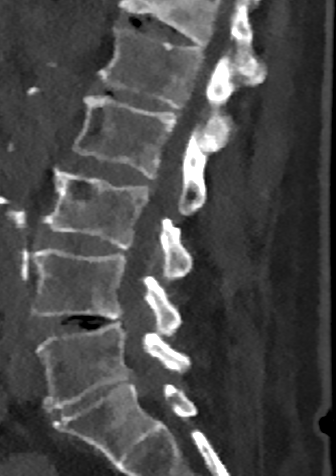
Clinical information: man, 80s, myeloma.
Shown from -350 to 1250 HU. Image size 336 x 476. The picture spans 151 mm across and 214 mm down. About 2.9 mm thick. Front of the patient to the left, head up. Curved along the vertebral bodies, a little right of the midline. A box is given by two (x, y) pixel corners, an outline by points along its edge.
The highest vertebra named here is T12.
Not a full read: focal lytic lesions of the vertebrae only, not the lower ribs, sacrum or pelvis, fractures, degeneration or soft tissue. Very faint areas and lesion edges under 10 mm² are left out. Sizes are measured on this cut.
Sagittal reconstruction of a spine CT, monoenergetic 40 keV image; low-dose, no contrast.
Levels shown: T12 to L5.
Levels:
T12: (122, 0)-(264, 82)
L1: (100, 29)-(234, 152)
L2: (74, 97)-(206, 213)
L3: (45, 169)-(191, 278)
L4: (31, 250)-(180, 334)
L5: (36, 324)-(188, 406)
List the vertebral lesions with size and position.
Focal osteolytic lesion, 19 mm, outline (97, 108) (101, 108) (104, 113) (102, 117) (102, 128) (97, 136) (98, 139) (91, 141) (86, 145) (81, 145) (83, 139) (87, 136) (87, 131) (92, 119) (92, 111). Focal osteolytic lesion, 10 mm, at (70, 181)-(91, 198). 5 mm focal osteolytic lesion, at (55, 362)-(64, 371).
Total: three focal osteolytic lesions. Largest: 19 mm.